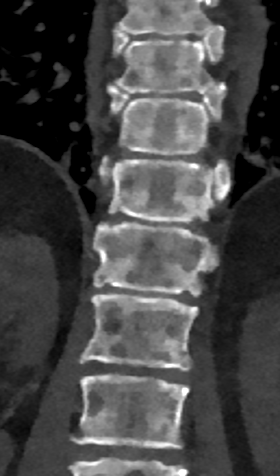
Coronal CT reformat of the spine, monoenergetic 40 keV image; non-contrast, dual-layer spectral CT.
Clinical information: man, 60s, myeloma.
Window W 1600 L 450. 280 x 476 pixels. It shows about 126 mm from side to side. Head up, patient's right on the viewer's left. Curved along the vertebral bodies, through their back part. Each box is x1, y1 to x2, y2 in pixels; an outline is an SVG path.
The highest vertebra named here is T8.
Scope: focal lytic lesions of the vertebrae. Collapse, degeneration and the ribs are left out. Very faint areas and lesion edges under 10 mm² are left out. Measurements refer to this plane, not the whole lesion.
The image shows T8 to L3.
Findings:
Focal lytic lesion, 9 mm, at x1=104 y1=318 x2=121 y2=334.
Focal lytic lesion, 9 mm, at x1=109 y1=341 x2=127 y2=357.
Focal lytic lesion, 4 mm, at x1=74 y1=430 x2=83 y2=437.
Focal lytic lesion, 11 mm, at x1=87 y1=392 x2=103 y2=415.
Focal lytic lesion, partly visible, at x1=125 y1=470 x2=144 y2=475.